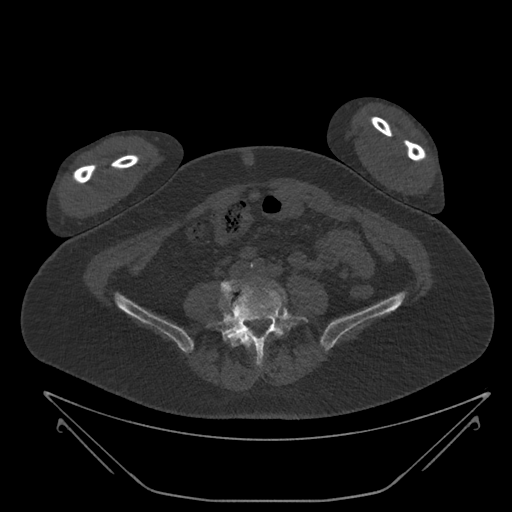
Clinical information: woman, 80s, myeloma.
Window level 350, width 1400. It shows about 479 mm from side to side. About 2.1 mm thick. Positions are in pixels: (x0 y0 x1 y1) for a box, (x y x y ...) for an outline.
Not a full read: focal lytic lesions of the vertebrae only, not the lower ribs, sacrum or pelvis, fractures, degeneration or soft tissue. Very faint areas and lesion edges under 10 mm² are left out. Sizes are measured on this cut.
Axial CT slice of the trunk, conventional image; unenhanced low-dose dual-energy scan.
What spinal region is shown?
The slice lies in the lumbar spine.
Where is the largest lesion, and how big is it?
No lytic lesion is recorded on this cut.